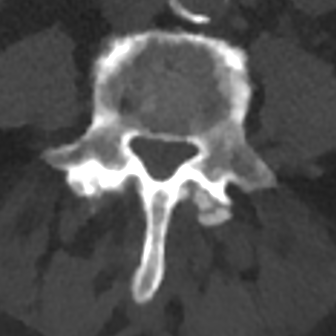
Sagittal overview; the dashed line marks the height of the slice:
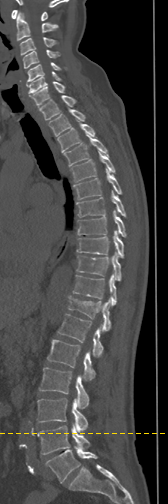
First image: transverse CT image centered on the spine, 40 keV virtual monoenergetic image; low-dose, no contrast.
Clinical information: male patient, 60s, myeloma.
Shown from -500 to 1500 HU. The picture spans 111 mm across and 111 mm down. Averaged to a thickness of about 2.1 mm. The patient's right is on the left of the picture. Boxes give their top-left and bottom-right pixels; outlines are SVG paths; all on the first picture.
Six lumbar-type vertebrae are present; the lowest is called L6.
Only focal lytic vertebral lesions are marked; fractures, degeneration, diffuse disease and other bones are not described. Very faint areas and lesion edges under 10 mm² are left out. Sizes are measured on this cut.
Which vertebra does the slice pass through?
Level: L5.
Vertebra: x1=43 y1=32 x2=273 y2=302.
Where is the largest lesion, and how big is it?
Osteolytic lesion, 0.6 x 0.4 cm, at x1=121 y1=96 x2=133 y2=111.